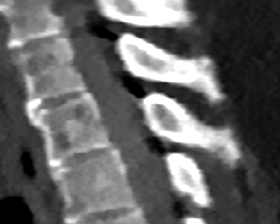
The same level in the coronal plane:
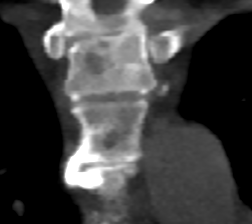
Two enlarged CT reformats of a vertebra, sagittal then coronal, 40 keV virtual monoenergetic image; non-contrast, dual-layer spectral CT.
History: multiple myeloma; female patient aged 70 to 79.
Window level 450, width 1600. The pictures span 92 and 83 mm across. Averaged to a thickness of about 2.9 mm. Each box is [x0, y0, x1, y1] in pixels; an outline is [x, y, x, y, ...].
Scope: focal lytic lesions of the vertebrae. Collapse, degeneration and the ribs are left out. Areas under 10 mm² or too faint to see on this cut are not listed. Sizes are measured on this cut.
Region: thoracic spine.
Centered on T3. Neighbors in view: T1, T2, T4 and T5.
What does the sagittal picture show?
Focal lytic lesion, 6 by 4 mm, at [53, 131, 69, 148].
Focal lytic lesion, 8 by 4 mm, at [75, 104, 90, 124].
Focal lytic lesion, 8 by 6 mm, at [64, 195, 84, 215].
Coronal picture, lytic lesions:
Focal lytic lesion, 8 by 4 mm, at [86, 53, 99, 73].
Focal lytic lesion, 11 by 5 mm, outline [114, 129, 131, 129, 132, 132, 124, 140, 107, 148, 103, 143, 104, 138].
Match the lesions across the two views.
The lesion at [53, 131, 69, 148] (sagittal) is the one at [103, 129, 132, 148] (coronal): 5 mm front to back, 10 mm side to side, 6 mm tall.